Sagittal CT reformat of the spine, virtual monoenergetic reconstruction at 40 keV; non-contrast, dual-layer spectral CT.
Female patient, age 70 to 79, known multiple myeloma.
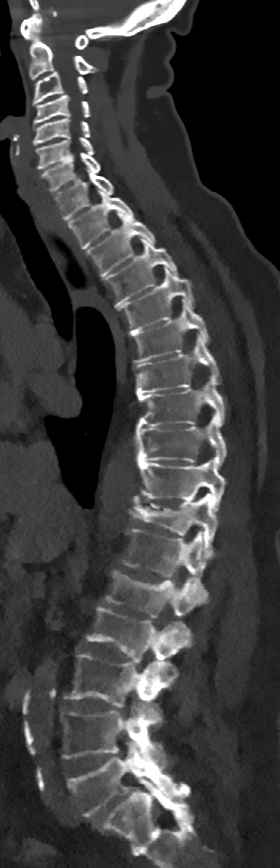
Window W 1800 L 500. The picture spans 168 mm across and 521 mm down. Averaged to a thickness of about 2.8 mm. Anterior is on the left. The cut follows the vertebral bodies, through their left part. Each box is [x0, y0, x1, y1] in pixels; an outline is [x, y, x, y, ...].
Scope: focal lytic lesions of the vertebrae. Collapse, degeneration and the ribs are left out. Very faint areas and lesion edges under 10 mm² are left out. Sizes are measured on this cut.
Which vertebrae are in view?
Vertebrae in view: C1 to L5.
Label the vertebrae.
C1: [21, 15, 87, 49]; C2: [29, 25, 95, 79]; C3: [34, 73, 86, 104]; C4: [34, 95, 89, 123]; C5: [34, 119, 89, 144]; C6: [36, 138, 92, 168]; C7: [42, 153, 100, 191]; T1: [56, 174, 112, 218]; T2: [68, 193, 134, 248]; T3: [87, 213, 154, 276]; T4: [105, 240, 177, 305]; T5: [118, 268, 193, 327]; T6: [131, 301, 208, 361]; T7: [137, 336, 218, 394]; T8: [138, 382, 223, 428]; T9: [137, 416, 225, 464]; T10: [138, 460, 224, 510]; T11: [131, 494, 218, 556]; T12: [123, 529, 206, 600]; L1: [106, 571, 200, 617]; L2: [87, 608, 191, 662]; L3: [65, 655, 178, 713]; L4: [60, 704, 164, 773]; L5: [67, 742, 185, 815]
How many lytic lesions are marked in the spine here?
Seven focal osteolytic lesions.
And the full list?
- Focal osteolytic lesion, 11 mm, at [40, 78, 55, 91].
- Focal osteolytic lesion, 4 mm, at [121, 283, 126, 288].
- Focal osteolytic lesion, 6 mm, at [128, 305, 137, 311].
- Focal osteolytic lesion, 8 mm, at [149, 369, 162, 380].
- Focal osteolytic lesion, 17 mm, at [148, 397, 168, 422].
- Focal osteolytic lesion, 8 mm, at [155, 470, 167, 476].
- Focal osteolytic lesion, 5 mm, at [198, 510, 203, 518].